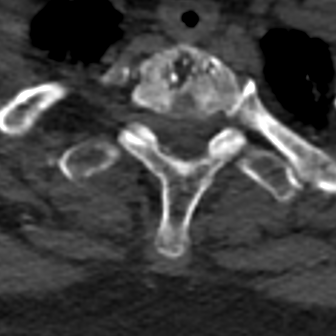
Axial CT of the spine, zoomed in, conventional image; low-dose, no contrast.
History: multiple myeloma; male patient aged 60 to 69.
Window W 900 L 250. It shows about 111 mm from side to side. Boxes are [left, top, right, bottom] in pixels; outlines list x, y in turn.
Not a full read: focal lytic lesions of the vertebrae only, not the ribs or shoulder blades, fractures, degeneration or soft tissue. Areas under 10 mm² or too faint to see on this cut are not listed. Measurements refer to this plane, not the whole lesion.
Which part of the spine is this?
The slice lies in the thoracic spine.
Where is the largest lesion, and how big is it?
Lytic lesion, 12 mm, outline [182, 53, 186, 53, 188, 58, 194, 61, 185, 80, 176, 86, 178, 76, 175, 71, 175, 60]; mean about -40 HU.
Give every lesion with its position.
Lytic lesion, 12 mm, outline [182, 53, 186, 53, 188, 58, 194, 61, 185, 80, 176, 86, 178, 76, 175, 71, 175, 60]; mean about -40 HU.
Lytic lesion, 7 mm, outline [182, 93, 188, 94, 194, 104, 184, 112, 176, 112, 175, 100].